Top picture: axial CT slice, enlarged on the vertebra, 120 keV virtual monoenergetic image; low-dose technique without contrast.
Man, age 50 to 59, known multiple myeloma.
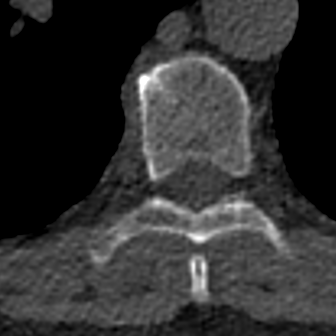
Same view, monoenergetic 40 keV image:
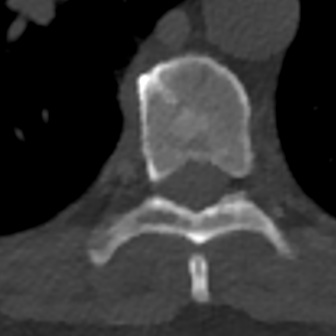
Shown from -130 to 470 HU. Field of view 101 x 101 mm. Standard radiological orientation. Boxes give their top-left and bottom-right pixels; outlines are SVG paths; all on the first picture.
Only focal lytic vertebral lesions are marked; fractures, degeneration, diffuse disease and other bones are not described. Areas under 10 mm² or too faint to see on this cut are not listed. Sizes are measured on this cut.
The slice lies in the thoracic spine.
Vertebra: x1=91 y1=54 x2=287 y2=262.
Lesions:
No lytic lesion is recorded on this cut.